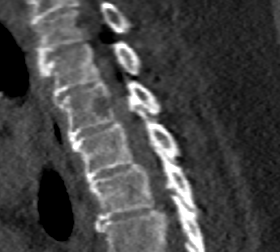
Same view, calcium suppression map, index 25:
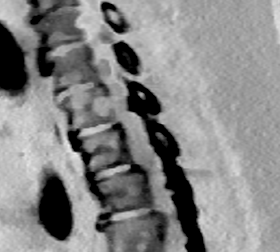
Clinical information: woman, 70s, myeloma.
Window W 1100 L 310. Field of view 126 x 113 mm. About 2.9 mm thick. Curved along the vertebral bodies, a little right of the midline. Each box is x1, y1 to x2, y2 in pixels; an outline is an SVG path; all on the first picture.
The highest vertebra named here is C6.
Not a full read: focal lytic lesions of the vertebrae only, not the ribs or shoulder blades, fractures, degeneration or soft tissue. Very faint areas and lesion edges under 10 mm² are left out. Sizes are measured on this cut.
Top picture: sagittal CT reformat of the spine, conventional image; unenhanced low-dose dual-energy scan.
Vertebrae in view: C6 to T5.
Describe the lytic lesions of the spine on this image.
Focal osteolytic lesion, 1.0 x 0.7 cm, at x1=94 y1=96 x2=108 y2=116. Focal osteolytic lesion, 0.4 x 0.3 cm, at x1=129 y1=186 x2=136 y2=195.
Total: two focal osteolytic lesions. Largest: 1.0 x 0.7 cm.